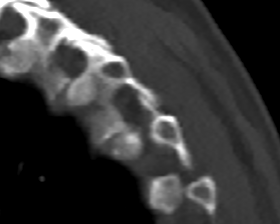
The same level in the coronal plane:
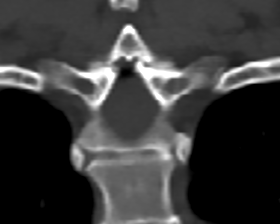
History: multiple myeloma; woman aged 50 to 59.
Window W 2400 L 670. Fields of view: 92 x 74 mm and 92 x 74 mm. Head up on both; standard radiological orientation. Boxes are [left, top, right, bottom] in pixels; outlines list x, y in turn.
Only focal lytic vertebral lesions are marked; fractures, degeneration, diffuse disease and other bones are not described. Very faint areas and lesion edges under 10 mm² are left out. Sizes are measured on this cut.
Two enlarged CT reformats of a vertebra, sagittal then coronal, 40 keV virtual monoenergetic image; low-dose, no contrast.
The pictures show the thoracic spine.
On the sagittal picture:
Focal lytic lesion, 6 by 4 mm, at [103, 64, 122, 77].
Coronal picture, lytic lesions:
Focal lytic lesion, 7 by 4 mm, at [73, 78, 93, 93].
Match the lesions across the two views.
The lesion at [103, 64, 122, 77] (sagittal) is the one at [73, 78, 93, 93] (coronal).